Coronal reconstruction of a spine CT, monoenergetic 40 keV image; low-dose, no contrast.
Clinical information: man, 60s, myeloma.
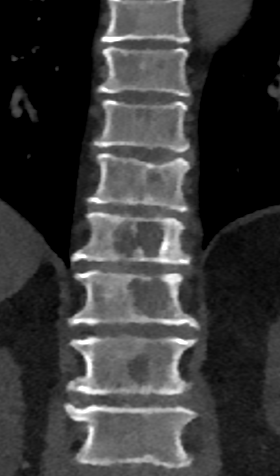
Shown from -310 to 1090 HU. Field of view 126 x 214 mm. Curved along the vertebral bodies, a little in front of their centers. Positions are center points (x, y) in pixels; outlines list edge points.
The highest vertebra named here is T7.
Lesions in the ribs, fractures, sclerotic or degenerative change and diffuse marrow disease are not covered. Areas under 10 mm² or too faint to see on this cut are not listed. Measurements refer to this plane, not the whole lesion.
The image shows T7 to L2.
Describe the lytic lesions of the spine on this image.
| Label | Size on this cut | Position |
|---|---|---|
| focal lytic lesion | 6 x 4 mm | center (152, 175) |
| focal lytic lesion | 24 x 16 mm | outline (138, 222) (156, 222) (162, 226) (163, 239) (155, 255) (146, 255) (139, 245) (132, 251) (132, 256) (127, 256) (114, 247) (114, 242) (119, 239) (114, 231) (123, 228) (127, 224) (134, 236) (138, 230) |
| focal lytic lesion | 20 x 16 mm | center (148, 296) |
| focal lytic lesion | 14 x 10 mm | center (138, 369) |